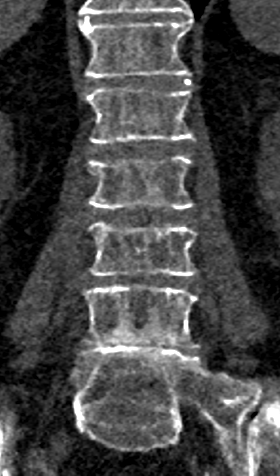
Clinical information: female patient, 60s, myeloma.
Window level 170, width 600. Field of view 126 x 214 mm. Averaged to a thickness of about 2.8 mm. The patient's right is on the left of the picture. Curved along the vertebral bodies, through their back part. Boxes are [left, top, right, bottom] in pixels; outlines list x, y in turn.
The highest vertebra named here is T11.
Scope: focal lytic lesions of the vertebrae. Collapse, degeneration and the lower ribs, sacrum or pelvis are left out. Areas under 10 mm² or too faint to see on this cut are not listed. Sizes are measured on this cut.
Coronal CT reformat of the spine, conventional image; unenhanced low-dose dual-energy scan.
Levels shown: T11 to L5.
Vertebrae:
T11: [79, 0, 189, 13]
T12: [79, 21, 189, 77]
L1: [85, 89, 191, 143]
L2: [89, 157, 191, 209]
L3: [89, 224, 196, 276]
L4: [85, 286, 195, 346]
L5: [71, 344, 207, 414]
Lesions:
Lytic lesion, 10 by 7 mm, at [162, 180, 177, 201]. Lytic lesion, 12 by 8 mm, at [150, 240, 168, 266]. Lytic lesion, 18 by 10 mm, at [95, 295, 117, 333]. Lytic lesion, 18 by 13 mm, at [129, 290, 160, 327]. Lytic lesion, 10 by 5 mm, at [142, 379, 164, 391].
Summary: five lytic lesions.